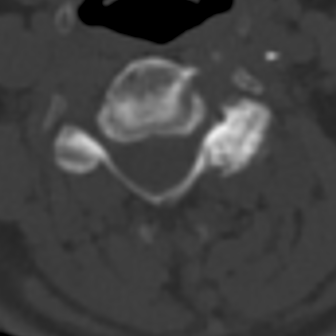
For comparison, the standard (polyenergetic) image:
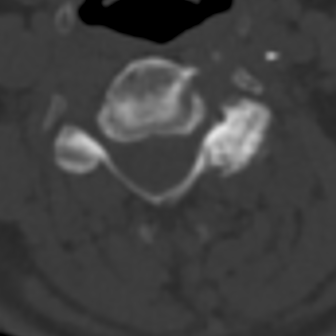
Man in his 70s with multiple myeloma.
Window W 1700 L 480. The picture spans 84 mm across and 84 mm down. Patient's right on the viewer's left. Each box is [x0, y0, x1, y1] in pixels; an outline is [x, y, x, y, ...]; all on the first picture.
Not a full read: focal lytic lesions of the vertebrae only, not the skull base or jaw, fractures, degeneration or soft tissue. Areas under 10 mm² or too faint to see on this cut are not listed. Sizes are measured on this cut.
First image: axial CT slice, enlarged on the vertebra, virtual monoenergetic reconstruction at 80 keV; low-dose technique without contrast.
Cervical spine.
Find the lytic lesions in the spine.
No focal lytic lesion is marked on this image.